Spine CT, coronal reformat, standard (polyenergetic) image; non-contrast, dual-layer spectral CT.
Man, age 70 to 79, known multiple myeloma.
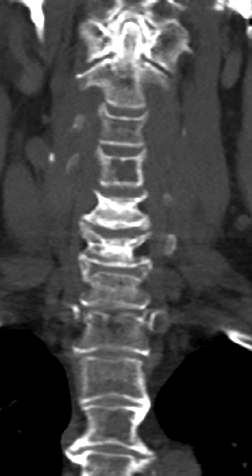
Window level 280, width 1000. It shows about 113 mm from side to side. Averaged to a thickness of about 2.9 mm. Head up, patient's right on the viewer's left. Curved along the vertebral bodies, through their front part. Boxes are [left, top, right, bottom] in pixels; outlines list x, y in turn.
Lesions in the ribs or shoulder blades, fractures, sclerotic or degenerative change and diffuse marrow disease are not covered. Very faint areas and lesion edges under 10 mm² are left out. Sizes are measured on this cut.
The image shows C1 to T4.
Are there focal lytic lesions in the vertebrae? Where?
- Lytic lesion, 13 by 8 mm, outline [122, 70, 134, 71, 134, 73, 130, 75, 134, 80, 130, 88, 122, 83, 116, 83, 107, 77].
- Lytic lesion, 14 by 9 mm, outline [113, 160, 122, 162, 134, 161, 136, 180, 118, 179, 116, 170, 111, 165].
- Lytic lesion, 7 by 5 mm, at [107, 319, 121, 332].
- Lytic lesion, 15 by 12 mm, outline [113, 411, 119, 411, 127, 416, 126, 419, 130, 423, 127, 441, 122, 441, 115, 437, 105, 436, 103, 434, 105, 430, 105, 421].